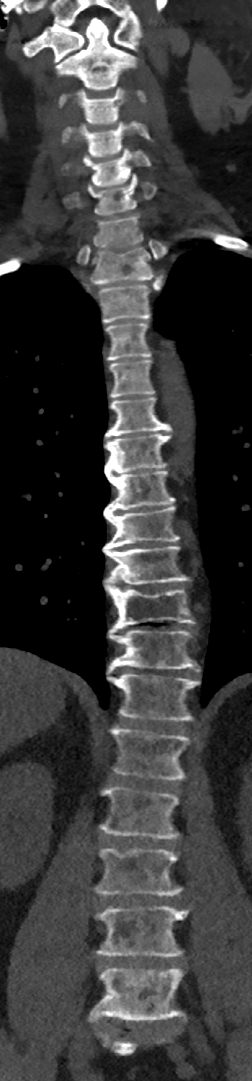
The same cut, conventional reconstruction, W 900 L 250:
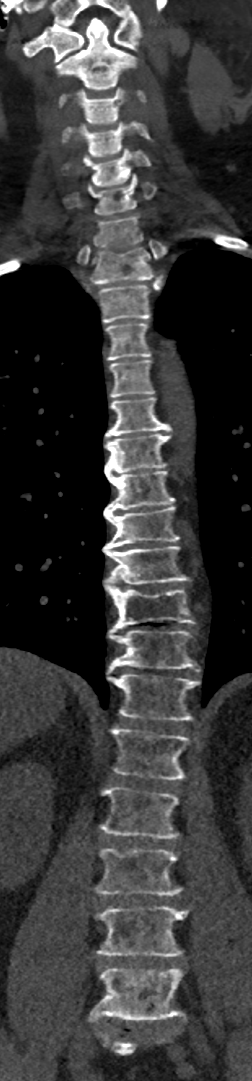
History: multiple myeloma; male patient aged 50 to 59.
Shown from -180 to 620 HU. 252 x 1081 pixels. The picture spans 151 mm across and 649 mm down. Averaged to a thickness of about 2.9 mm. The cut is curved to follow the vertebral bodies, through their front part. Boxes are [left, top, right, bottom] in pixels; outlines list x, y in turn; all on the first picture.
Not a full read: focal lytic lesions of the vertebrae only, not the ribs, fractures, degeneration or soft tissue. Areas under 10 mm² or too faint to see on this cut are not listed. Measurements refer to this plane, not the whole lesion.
Top picture: coronal reconstruction of a spine CT, virtual monoenergetic reconstruction at 80 keV; low-dose, no contrast.
Levels shown: C1 to L5.
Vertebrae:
C1: [23, 12, 141, 61]; C2: [56, 18, 136, 89]; C3: [59, 88, 144, 123]; C4: [62, 122, 149, 156]; C5: [64, 149, 150, 186]; C6: [64, 175, 156, 215]; C7: [93, 217, 143, 246]; T1: [91, 247, 153, 283]; T2: [98, 285, 149, 322]; T3: [106, 323, 149, 359]; T4: [110, 361, 154, 396]; T5: [105, 397, 170, 436]; T6: [105, 434, 170, 471]; T7: [106, 471, 174, 510]; T8: [104, 507, 178, 548]; T9: [106, 547, 188, 584]; T10: [105, 586, 193, 631]; T11: [108, 630, 200, 672]; T12: [108, 674, 199, 720]; L1: [111, 728, 188, 780]; L2: [100, 787, 178, 837]; L3: [96, 849, 182, 894]; L4: [97, 907, 187, 956]; L5: [88, 969, 183, 1020]
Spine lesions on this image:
Focal lytic lesion, 9 x 5 mm, at [106, 167, 115, 179].
Focal lytic lesion, 5 x 4 mm, at [113, 194, 120, 200].
Focal lytic lesion, 7 x 6 mm, at [121, 265, 131, 274].
Focal lytic lesion, 5 x 4 mm, at [124, 344, 130, 351].
Focal lytic lesion, 7 x 4 mm, at [127, 417, 135, 428].
Focal lytic lesion, 5 x 3 mm, at [141, 444, 146, 451].
Focal lytic lesion, 12 x 6 mm, at [139, 480, 149, 499].
Focal lytic lesion, 4 x 3 mm, at [150, 474, 155, 480].
Focal lytic lesion, 16 x 6 mm, at [141, 552, 167, 562].
Focal lytic lesion, 11 x 5 mm, at [155, 571, 172, 578].
Focal lytic lesion, 34 x 14 mm, outline [175, 595, 180, 596, 176, 598, 181, 602, 177, 604, 178, 609, 175, 616, 134, 619, 127, 614, 128, 602, 134, 598, 154, 599, 157, 602, 161, 596].
Focal lytic lesion, 14 x 5 mm, at [165, 635, 175, 657].
Focal lytic lesion, 18 x 13 mm, at [134, 680, 155, 708].
Focal lytic lesion, 6 x 3 mm, at [138, 763, 147, 768].
Focal lytic lesion, 27 x 9 mm, at [139, 739, 182, 756].
Focal lytic lesion, 10 x 5 mm, at [110, 814, 118, 829].
Focal lytic lesion, 12 x 10 mm, at [132, 794, 151, 810].
Focal lytic lesion, 7 x 6 mm, at [126, 859, 136, 869].
Focal lytic lesion, 19 x 12 mm, at [111, 920, 138, 943].
Focal lytic lesion, 6 x 4 mm, at [150, 924, 156, 932].
Focal lytic lesion, 11 x 6 mm, at [138, 987, 154, 1000].